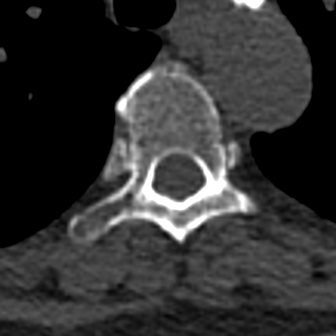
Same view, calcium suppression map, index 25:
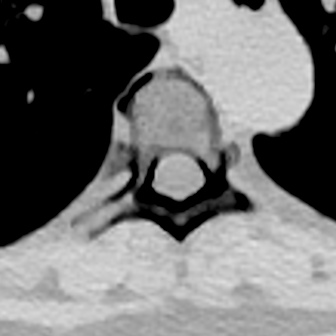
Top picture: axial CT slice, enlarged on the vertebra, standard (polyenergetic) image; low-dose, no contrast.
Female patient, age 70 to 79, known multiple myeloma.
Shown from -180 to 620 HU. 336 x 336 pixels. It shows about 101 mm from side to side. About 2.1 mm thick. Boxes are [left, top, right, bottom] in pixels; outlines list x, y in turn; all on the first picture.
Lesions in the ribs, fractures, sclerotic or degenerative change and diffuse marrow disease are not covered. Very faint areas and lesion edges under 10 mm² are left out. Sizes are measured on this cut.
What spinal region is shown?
The slice lies in the thoracic spine.
The vertebra's cross-section is at [71, 67, 254, 242].
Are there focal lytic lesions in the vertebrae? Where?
No lytic lesion was outlined on this cut.